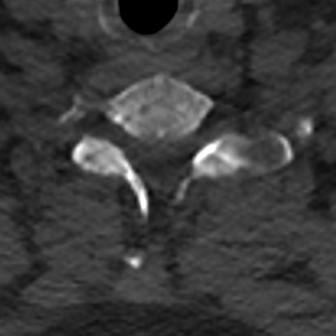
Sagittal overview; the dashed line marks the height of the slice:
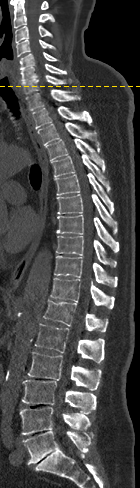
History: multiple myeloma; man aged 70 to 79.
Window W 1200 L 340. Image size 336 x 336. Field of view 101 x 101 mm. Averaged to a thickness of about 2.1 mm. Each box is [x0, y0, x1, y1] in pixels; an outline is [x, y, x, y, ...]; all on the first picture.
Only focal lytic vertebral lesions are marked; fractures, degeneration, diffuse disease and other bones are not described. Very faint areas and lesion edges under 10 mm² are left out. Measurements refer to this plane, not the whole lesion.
Top picture: axial CT of the spine, zoomed in, conventional image; low-dose, no contrast.
The slice cuts parts of C7 and T1.
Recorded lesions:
No focal lytic lesion is marked on this image.